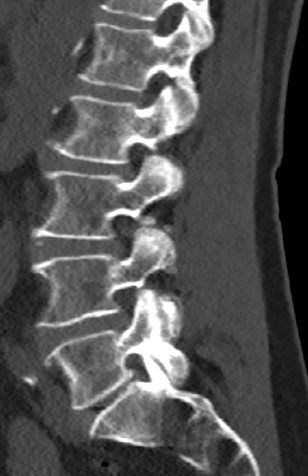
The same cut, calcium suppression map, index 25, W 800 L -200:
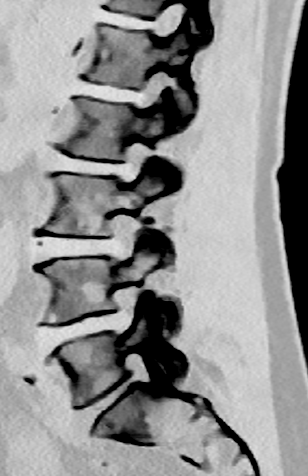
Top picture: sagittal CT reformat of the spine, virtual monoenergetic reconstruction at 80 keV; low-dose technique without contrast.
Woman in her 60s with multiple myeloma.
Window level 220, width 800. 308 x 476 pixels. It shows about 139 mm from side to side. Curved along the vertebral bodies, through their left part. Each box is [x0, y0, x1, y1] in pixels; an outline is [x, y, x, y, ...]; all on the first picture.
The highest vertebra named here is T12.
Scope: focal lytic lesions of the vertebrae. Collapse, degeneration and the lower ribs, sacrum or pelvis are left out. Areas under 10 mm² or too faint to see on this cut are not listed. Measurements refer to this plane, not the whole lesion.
The image shows T12 to L5.
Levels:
T12: [102, 0, 213, 45]; L1: [80, 13, 201, 92]; L2: [52, 87, 194, 164]; L3: [34, 155, 181, 239]; L4: [32, 227, 181, 335]; L5: [45, 290, 187, 409]
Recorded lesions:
Focal lytic lesion, 1.9 x 1.3 cm, outline [99, 193, 102, 194, 100, 198, 107, 203, 106, 207, 98, 207, 93, 210, 96, 214, 100, 214, 100, 226, 97, 229, 88, 232, 90, 225, 87, 220, 83, 220, 81, 228, 78, 228, 77, 226, 83, 213, 78, 205, 84, 197, 87, 197, 89, 201, 95, 200]. 1.1 x 0.9 cm focal lytic lesion, at [82, 282, 103, 304]. Focal lytic lesion, 0.7 x 0.2 cm, at [84, 347, 89, 361].
In all, three focal lytic lesions on this image. Largest: 1.9 x 1.3 cm.